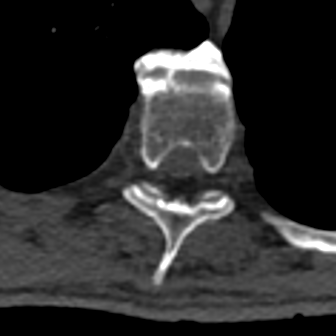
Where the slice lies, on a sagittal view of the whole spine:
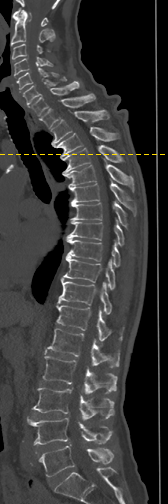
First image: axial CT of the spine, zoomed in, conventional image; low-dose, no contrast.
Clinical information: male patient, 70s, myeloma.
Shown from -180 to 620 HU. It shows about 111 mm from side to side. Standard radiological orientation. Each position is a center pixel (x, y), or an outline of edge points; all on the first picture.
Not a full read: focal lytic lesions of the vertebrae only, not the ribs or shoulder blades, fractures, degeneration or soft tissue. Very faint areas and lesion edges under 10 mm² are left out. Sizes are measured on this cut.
Levels in the slice: T3 and T4.
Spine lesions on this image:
No lytic lesion is recorded on this cut.